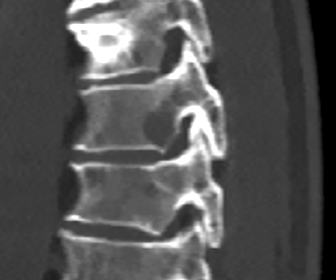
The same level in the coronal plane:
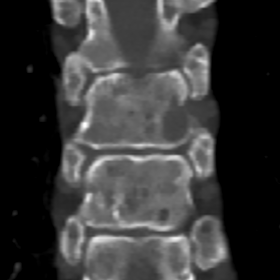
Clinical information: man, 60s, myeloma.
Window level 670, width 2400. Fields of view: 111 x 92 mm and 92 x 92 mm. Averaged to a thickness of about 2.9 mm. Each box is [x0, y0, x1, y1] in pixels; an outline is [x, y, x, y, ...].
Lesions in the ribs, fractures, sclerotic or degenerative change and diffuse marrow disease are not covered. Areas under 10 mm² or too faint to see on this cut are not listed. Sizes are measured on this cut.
Sagittal and coronal CT close-ups of one vertebra, virtual monoenergetic reconstruction at 40 keV; low-dose technique without contrast.
Region: thoracic spine.
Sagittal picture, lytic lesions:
| Finding | Size | Location |
|---|---|---|
| focal osteolytic lesion | 14 by 10 mm | outline [162, 105, 168, 106, 172, 115, 172, 131, 166, 138, 166, 142, 159, 145, 146, 138, 143, 124, 149, 113, 159, 110] |
| focal osteolytic lesion | 6 by 3 mm | [87, 170, 96, 185] |
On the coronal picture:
| Finding | Size | Location |
|---|---|---|
| focal osteolytic lesion | 14 by 8 mm | outline [173, 98, 186, 111, 186, 129, 180, 139, 174, 140, 163, 136, 163, 117, 171, 108] |
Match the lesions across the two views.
Sagittal [143, 105, 172, 145] matches coronal [163, 98, 186, 140]; AP 10 mm, transverse 8 mm, craniocaudal 14 mm.